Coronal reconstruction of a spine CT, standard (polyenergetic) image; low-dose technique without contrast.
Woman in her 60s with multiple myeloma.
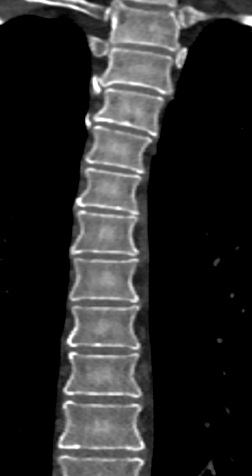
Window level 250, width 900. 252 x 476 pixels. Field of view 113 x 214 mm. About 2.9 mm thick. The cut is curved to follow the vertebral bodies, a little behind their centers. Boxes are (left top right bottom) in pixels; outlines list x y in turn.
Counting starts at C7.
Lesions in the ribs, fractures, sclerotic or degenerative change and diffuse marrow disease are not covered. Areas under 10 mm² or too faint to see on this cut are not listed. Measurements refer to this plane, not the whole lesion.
The image shows C7 to T11.
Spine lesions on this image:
No lytic lesion was outlined on this cut.